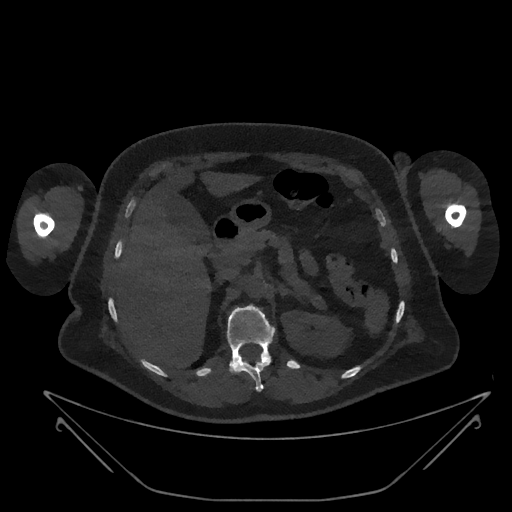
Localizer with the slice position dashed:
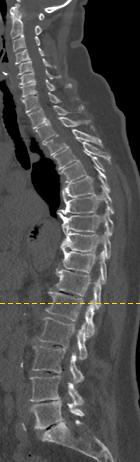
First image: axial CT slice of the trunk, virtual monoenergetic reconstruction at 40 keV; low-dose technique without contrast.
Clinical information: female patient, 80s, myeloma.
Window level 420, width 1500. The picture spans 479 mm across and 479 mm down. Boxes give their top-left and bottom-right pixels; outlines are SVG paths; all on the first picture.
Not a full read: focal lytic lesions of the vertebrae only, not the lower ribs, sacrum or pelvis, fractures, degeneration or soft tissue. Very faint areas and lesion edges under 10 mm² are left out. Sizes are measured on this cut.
Levels in the slice: T12 and L1.
Spine lesions on this image:
No lytic lesion was outlined on this cut.